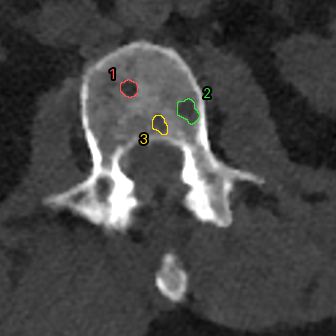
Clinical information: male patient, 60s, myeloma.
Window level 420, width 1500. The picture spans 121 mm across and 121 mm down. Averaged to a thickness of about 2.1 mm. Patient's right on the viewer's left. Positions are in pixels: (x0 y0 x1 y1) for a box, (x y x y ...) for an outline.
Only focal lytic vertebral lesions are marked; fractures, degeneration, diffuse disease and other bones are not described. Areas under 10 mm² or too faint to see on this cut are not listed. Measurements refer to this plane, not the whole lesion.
Axial CT slice, enlarged on the vertebra, 40 keV virtual monoenergetic image; low-dose, no contrast.
The slice lies in the lumbar spine.
Vertebra: (46 42 257 230).
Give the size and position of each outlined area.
1. Osteolytic lesion, 0.6 x 0.5 cm, at (121 80 136 96).
2. 0.9 x 0.7 cm osteolytic lesion, at (178 99 198 123).
3. 0.7 x 0.5 cm osteolytic lesion, at (153 116 166 133).